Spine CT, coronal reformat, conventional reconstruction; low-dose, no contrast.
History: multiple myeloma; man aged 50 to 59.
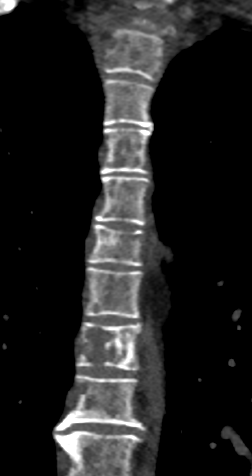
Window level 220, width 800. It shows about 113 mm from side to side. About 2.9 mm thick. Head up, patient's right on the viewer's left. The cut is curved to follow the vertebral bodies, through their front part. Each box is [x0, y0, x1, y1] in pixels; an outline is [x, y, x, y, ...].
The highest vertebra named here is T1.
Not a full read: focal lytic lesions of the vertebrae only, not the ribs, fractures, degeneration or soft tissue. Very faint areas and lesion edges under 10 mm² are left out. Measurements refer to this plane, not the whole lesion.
The image shows T1 to T10.
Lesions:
Osteolytic lesion, partly visible, seen as 2 separate areas, outline [84, 0, 134, 0, 139, 10, 157, 7, 160, 13, 173, 13, 175, 20, 157, 33, 148, 33, 142, 29, 155, 30, 154, 22, 131, 16, 126, 25, 118, 25, 114, 29, 114, 46, 105, 51, 108, 61, 118, 64, 104, 62, 98, 68, 91, 59, 91, 38, 81, 31, 78, 24, 79, 17, 87, 9] and outline [163, 33, 166, 34, 167, 39, 172, 39, 175, 42, 173, 46, 177, 54, 169, 62, 169, 66, 164, 71, 162, 77, 154, 77, 153, 75, 161, 69, 163, 63, 162, 49, 164, 40, 160, 36].
Osteolytic lesion, 14 x 7 mm, outline [124, 137, 129, 139, 132, 148, 126, 150, 126, 148, 123, 147, 119, 151, 125, 159, 125, 164, 123, 166, 115, 166, 113, 162, 117, 160, 115, 155, 117, 143].
Osteolytic lesion, 11 x 7 mm, at [104, 285, 120, 306].
Osteolytic lesion, 20 x 14 mm, at [85, 327, 117, 362].
Osteolytic lesion, 6 x 5 mm, seen as 2 separate areas, of which the first was measured, [85, 396, 97, 409] and [105, 408, 116, 416].
Osteolytic lesion, partly visible, seen as 2 separate areas, [83, 443, 101, 475] and [109, 466, 121, 475].